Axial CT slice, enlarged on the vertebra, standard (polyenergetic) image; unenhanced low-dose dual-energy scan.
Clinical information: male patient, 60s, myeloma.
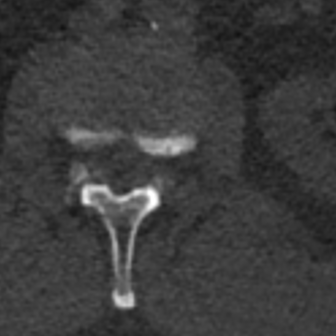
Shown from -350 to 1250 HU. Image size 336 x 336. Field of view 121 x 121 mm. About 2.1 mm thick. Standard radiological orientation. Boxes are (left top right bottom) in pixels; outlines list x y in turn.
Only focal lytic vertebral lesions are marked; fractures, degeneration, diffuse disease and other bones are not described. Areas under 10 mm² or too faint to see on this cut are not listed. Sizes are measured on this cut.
The slice lies in the lumbar spine.
The slice passes through L1.
Vertebra: (67 128 193 308).
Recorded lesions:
- 8 mm focal lytic lesion, at (118 225 127 246).